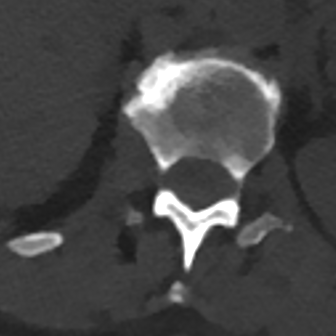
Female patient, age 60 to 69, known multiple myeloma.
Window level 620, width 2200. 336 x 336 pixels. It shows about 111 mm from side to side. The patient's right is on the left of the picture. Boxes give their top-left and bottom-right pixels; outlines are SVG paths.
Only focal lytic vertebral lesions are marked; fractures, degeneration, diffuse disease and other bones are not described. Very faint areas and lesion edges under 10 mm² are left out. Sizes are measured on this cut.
Spine CT, axial close-up, virtual monoenergetic reconstruction at 40 keV; non-contrast, dual-layer spectral CT.
Region: lumbar spine.
Vertebra: x1=123 y1=56 x2=279 y2=299.
Lesions:
No lytic lesion was outlined on this cut.